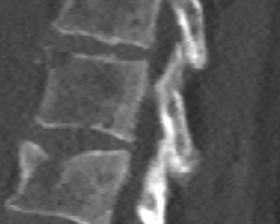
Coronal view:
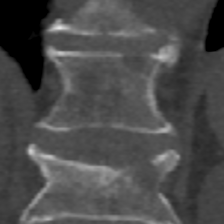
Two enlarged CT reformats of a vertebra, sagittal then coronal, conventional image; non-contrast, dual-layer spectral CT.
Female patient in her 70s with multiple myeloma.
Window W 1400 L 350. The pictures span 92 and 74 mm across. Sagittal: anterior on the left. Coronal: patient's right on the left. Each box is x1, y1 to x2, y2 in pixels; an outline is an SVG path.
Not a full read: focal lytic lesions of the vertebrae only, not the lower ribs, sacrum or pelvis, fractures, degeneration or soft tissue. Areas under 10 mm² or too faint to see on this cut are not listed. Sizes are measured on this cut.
Thoracic and lumbar spine.
Centered on T12. Also in view: T11 and L1.
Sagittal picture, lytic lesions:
Partly shown focal osteolytic lesion, at x1=74 y1=0 x2=88 y2=16. Focal osteolytic lesion, 0.6 x 0.4 cm, at x1=51 y1=52 x2=68 y2=64. Focal osteolytic lesion, 0.6 x 0.4 cm, at x1=99 y1=76 x2=113 y2=93. 1.1 x 0.8 cm focal osteolytic lesion, outline M48 160L58 161L62 171L56 182L43 187L31 181L37 173L38 166Z; attenuation near 60 HU.
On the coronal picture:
Focal osteolytic lesion, 2.0 x 1.5 cm, outline M84 71L96 73L101 91L112 85L116 86L122 94L119 106H115L103 93L93 96V109L85 116L80 114L77 107L67 106L64 103L66 96L80 94L79 75Z; attenuation near 40 HU. Focal osteolytic lesion, 0.7 x 0.4 cm, at x1=124 y1=57 x2=143 y2=68. Focal osteolytic lesion, 1.1 x 0.8 cm, outline M143 162L153 165L158 173V189L154 194L145 193L135 179V168Z; attenuation near 60 HU.
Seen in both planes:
Sagittal x1=51 y1=52 x2=68 y2=64 matches coronal x1=124 y1=57 x2=143 y2=68; AP 6 mm, transverse 6 mm, craniocaudal 4 mm.
The lesion at x1=31 y1=160 x2=62 y2=187 (sagittal) is the one at x1=134 y1=162 x2=158 y2=194 (coronal): 10 mm front to back, 8 mm side to side, 11 mm tall.